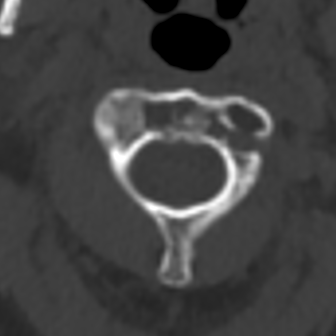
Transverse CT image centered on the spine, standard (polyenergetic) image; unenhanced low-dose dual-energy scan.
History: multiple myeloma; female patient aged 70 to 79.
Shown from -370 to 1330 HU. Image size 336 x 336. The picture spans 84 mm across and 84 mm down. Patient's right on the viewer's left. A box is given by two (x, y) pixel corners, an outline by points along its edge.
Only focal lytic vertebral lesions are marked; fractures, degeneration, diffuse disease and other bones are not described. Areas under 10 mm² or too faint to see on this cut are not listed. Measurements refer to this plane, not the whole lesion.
This is C2.
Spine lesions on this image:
[{"label": "osteolytic lesion", "size": "13 x 6 mm", "location": "(145, 101)-(194, 127)", "density": "mean about 20 HU"},
{"label": "osteolytic lesion", "size": "5 x 4 mm", "location": "(208, 118)-(226, 135)"}]